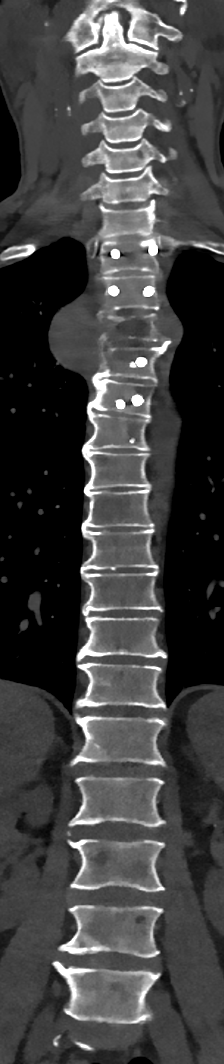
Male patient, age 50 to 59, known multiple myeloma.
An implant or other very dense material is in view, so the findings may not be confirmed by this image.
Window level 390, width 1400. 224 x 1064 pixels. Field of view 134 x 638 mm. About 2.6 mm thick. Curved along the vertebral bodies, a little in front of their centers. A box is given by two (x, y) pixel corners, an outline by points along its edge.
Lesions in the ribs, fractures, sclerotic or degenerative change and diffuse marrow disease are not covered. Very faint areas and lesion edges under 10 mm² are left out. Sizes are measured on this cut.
Spine CT, coronal reformat, 40 keV virtual monoenergetic image; non-contrast, dual-layer spectral CT.
The image shows C1 to L5.
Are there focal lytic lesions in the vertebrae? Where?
| Finding | Size | Location |
|---|---|---|
| focal osteolytic lesion | 5 x 3 mm | (137, 151)-(142, 158) |
| focal osteolytic lesion | 5 x 3 mm | (98, 457)-(106, 462) |
| focal osteolytic lesion | 24 x 15 mm | outline (124, 496) (129, 497) (129, 507) (126, 510) (125, 517) (119, 520) (116, 515) (111, 521) (102, 520) (100, 518) (96, 519) (93, 509) (96, 506) (96, 501) (98, 499) (104, 497) (122, 499) |
| focal osteolytic lesion | 12 x 8 mm | (91, 851)-(110, 864) |
| focal osteolytic lesion | 7 x 4 mm | (135, 916)-(145, 922) |